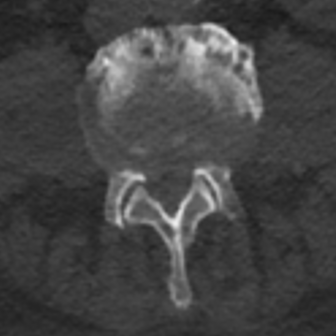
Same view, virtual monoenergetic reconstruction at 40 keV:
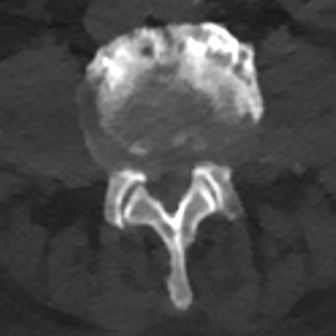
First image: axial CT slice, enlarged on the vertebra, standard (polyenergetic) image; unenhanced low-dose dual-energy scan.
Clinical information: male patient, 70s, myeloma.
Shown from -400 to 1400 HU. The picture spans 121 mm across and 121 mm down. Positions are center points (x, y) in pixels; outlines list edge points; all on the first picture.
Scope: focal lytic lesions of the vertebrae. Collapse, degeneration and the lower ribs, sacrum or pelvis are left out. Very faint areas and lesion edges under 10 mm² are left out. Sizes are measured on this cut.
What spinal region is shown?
Lumbar spine.
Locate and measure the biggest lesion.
No lytic lesion was outlined on this cut.